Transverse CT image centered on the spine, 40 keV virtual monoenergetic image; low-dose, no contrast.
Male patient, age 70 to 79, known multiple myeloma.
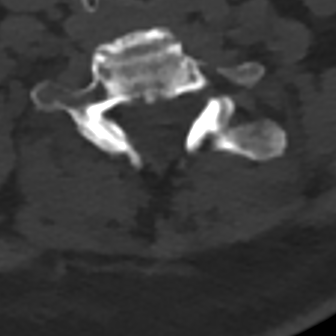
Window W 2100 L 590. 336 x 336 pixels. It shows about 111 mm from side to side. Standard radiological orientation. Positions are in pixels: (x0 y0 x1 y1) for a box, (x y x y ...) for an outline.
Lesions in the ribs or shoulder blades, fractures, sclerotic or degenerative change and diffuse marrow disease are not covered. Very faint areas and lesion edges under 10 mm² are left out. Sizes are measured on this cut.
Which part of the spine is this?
The slice lies in the cervical and thoracic spine.
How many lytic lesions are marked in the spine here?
One lytic lesion.
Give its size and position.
Lytic lesion, 7 by 6 mm, seen as 2 separate areas, of which the first was measured, (87 81 106 100) and (99 68 109 79).